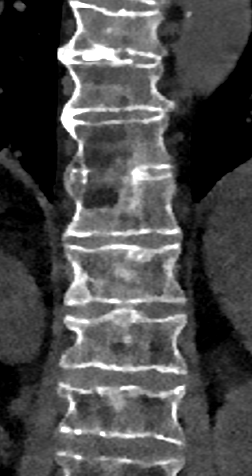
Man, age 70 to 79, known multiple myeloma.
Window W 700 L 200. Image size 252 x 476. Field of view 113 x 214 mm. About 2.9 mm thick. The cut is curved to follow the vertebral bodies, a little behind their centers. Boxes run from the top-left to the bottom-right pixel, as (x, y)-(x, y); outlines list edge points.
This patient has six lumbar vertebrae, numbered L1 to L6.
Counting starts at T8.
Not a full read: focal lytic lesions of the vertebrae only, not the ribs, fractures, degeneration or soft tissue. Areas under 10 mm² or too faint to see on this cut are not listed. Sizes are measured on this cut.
Coronal CT reformat of the spine, virtual monoenergetic reconstruction at 40 keV; unenhanced low-dose dual-energy scan.
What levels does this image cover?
Vertebrae in view: T8 to L3.
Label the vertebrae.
T8: (59, 2)-(165, 57); T9: (62, 56)-(169, 116); T10: (63, 118)-(169, 172); T11: (66, 173)-(179, 234); T12: (64, 244)-(184, 304); L1: (60, 311)-(186, 372); L2: (59, 385)-(184, 443); L3: (57, 453)-(180, 475)
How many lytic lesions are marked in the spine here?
Eight lytic lesions.
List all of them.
2.2 x 1.5 cm lytic lesion, outline (94, 127) (108, 127) (123, 136) (123, 138) (116, 139) (112, 142) (101, 141) (96, 142) (91, 146) (99, 149) (105, 156) (112, 156) (110, 162) (104, 166) (96, 165) (90, 167) (85, 164) (85, 153) (83, 149) (87, 146) (88, 137) (92, 134) (92, 129).
1.7 x 1.2 cm lytic lesion, at (83, 182)-(118, 208).
0.5 x 0.3 cm lytic lesion, at (118, 217)-(128, 224).
0.7 x 0.4 cm lytic lesion, at (109, 343)-(124, 352).
1.3 x 1.0 cm lytic lesion, at (149, 342)-(173, 364).
2.1 x 1.0 cm lytic lesion, outline (73, 393) (97, 393) (102, 402) (99, 402) (95, 397) (90, 397) (83, 400) (86, 402) (83, 406) (92, 412) (108, 408) (112, 415) (79, 412) (77, 408) (80, 396) (73, 395).
1.1 x 0.5 cm lytic lesion, at (141, 396)-(163, 407).
Partly shown lytic lesion, at (140, 466)-(164, 475).